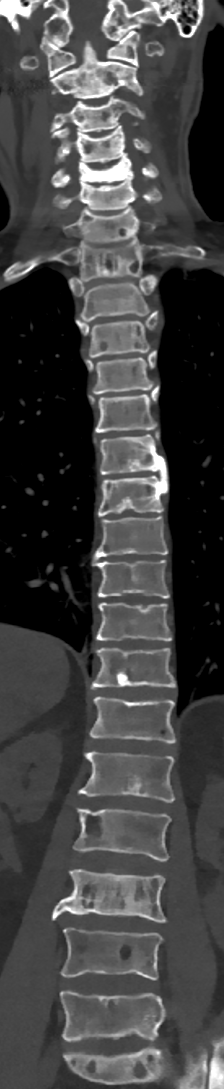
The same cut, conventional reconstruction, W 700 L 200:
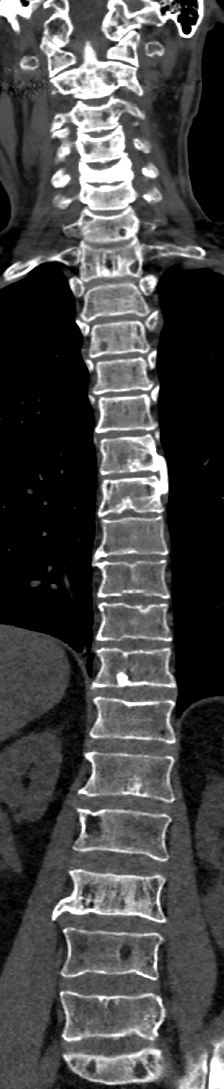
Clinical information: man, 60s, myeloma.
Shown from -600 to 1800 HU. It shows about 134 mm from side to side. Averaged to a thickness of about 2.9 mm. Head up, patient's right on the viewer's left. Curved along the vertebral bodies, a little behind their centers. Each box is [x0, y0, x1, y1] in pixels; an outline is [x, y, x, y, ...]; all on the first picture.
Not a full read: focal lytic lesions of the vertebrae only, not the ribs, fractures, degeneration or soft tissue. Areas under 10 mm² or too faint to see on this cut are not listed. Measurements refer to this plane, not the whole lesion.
Top picture: coronal reconstruction of a spine CT, monoenergetic 40 keV image; low-dose, no contrast.
Vertebrae in view: C1 to L5.
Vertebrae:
C1: [20, 31, 163, 76]; C2: [51, 55, 143, 98]; C3: [51, 97, 144, 131]; C4: [51, 125, 150, 162]; C5: [51, 154, 158, 187]; C6: [54, 179, 161, 209]; C7: [63, 207, 164, 241]; T1: [81, 238, 142, 280]; T2: [81, 283, 148, 320]; T3: [89, 321, 149, 356]; T4: [94, 358, 151, 393]; T5: [95, 395, 155, 431]; T6: [100, 435, 166, 473]; T7: [99, 474, 167, 515]; T8: [95, 517, 167, 558]; T9: [96, 560, 169, 597]; T10: [97, 603, 171, 640]; T11: [92, 649, 175, 686]; T12: [90, 698, 174, 743]; L1: [79, 751, 174, 802]; L2: [73, 809, 171, 860]; L3: [53, 870, 166, 921]; L4: [61, 928, 163, 979]; L5: [61, 992, 164, 1041]
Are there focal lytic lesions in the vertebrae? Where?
Lytic lesion, 0.8 x 0.3 cm, at [107, 73, 115, 83]. 0.6 x 0.5 cm lytic lesion, at [100, 112, 109, 120]. Lytic lesion, 0.6 x 0.5 cm, at [84, 145, 91, 152]. 0.5 x 0.4 cm lytic lesion, at [102, 141, 109, 147]. Lytic lesion, 0.6 x 0.4 cm, at [105, 260, 111, 268]. Lytic lesion, 0.7 x 0.5 cm, at [130, 261, 138, 271]. 0.6 x 0.5 cm lytic lesion, at [99, 342, 107, 350]. Lytic lesion, 0.6 x 0.2 cm, at [137, 326, 140, 335]. 1.5 x 0.9 cm lytic lesion, at [86, 815, 101, 836]. Lytic lesion, 1.0 x 0.8 cm, seen as 2 separate areas, of which the first was measured, [82, 884, 95, 898] and [82, 901, 93, 907]. Lytic lesion, 0.6 x 0.3 cm, at [152, 878, 157, 887]. 0.5 x 0.3 cm lytic lesion, at [152, 905, 156, 912]. 0.9 x 0.6 cm lytic lesion, at [120, 945, 130, 959].
Summary: 13 lytic lesions. The largest measures 1.5 x 0.9 cm.